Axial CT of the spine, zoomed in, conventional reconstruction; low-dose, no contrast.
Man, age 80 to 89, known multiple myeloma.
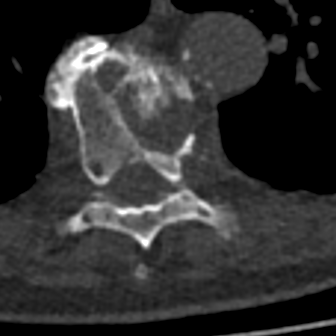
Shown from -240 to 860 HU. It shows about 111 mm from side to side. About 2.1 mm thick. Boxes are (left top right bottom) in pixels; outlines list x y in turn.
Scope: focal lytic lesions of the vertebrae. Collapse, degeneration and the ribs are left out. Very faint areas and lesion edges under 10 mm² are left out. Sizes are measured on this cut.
The slice lies in the thoracic spine.
The vertebra's cross-section is at (50 36 235 247).
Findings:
27 by 19 mm focal lytic lesion, in 2 parts (size of the first), outline (128 84 137 87 132 103 142 121 157 113 160 107 166 107 172 96 181 101 191 128 171 152 145 147 124 120 116 96) and (95 63 126 91).
Total: one focal lytic lesion.